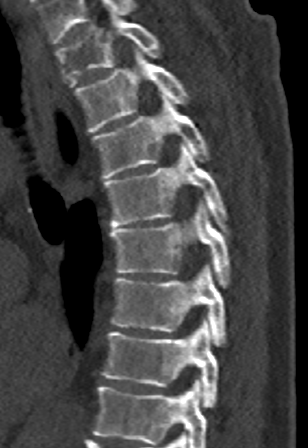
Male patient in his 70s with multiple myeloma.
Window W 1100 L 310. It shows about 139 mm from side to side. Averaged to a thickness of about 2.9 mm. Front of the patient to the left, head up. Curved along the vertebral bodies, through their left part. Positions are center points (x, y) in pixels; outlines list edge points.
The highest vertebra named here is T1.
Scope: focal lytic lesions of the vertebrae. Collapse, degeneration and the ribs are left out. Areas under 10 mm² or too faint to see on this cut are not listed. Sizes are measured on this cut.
Sagittal CT reformat of the spine, standard (polyenergetic) image; low-dose, no contrast.
Levels shown: T1 to T10.
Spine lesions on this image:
Lytic lesion, 7 mm, at center (52, 8). Lytic lesion, 18 mm, at center (84, 56).
Total: two lytic lesions. The largest measures 18 mm.